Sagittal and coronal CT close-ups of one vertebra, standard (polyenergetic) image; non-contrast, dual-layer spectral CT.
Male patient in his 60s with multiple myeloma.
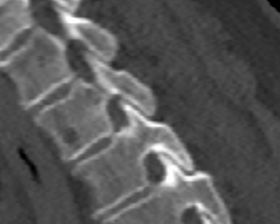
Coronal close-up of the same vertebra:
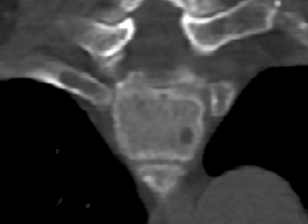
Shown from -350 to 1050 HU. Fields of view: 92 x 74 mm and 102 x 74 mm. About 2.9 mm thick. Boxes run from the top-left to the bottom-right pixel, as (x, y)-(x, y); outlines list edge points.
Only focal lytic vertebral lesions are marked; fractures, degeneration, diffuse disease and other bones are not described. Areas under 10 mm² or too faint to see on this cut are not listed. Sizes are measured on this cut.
The pictures show the cervical and thoracic spine.
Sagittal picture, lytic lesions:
Lytic lesion, 8 by 5 mm, at (59, 127)-(76, 144).
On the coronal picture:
Lytic lesion, 6 by 4 mm, at (180, 127)-(193, 144).
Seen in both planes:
The lesion at (59, 127)-(76, 144) (sagittal) is the one at (180, 127)-(193, 144) (coronal): 6 mm front to back, 4 mm side to side, 6 mm tall.